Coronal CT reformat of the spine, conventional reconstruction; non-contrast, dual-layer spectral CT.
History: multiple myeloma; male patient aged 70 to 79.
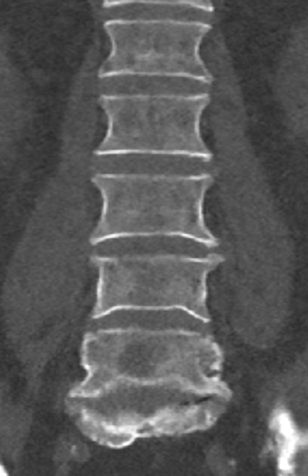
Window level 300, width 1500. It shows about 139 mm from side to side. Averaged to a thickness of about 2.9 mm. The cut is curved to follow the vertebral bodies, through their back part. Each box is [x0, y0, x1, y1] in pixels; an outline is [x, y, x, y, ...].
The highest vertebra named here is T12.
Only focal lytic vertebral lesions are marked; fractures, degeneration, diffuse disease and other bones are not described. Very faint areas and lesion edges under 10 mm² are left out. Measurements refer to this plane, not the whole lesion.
Levels shown: T12 to L5.
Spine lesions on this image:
- 7 x 4 mm lytic lesion, at [123, 116, 132, 131].
- 16 x 14 mm lytic lesion, at [119, 343, 152, 375].